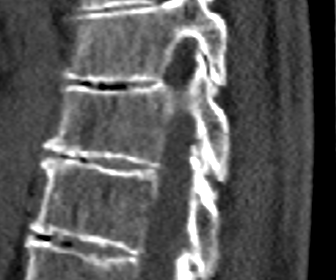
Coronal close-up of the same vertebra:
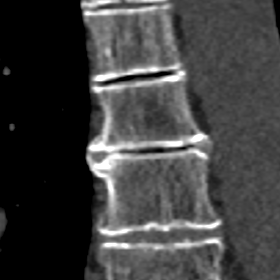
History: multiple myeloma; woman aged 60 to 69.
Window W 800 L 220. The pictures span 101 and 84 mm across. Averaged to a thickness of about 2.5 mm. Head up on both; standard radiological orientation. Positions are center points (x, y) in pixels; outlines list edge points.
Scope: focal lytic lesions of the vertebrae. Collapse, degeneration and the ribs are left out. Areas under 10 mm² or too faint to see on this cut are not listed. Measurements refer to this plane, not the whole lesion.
Sagittal and coronal CT close-ups of one vertebra, standard (polyenergetic) image; non-contrast, dual-layer spectral CT.
Thoracic spine.
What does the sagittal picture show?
Focal lytic lesion, 8 by 4 mm, at center (86, 131).
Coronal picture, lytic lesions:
Focal lytic lesion, 14 by 8 mm, at center (161, 115).
Focal lytic lesion, 10 by 6 mm, at center (183, 202).
Focal lytic lesion, partly visible, at center (189, 271).
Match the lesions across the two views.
Sagittal center (86, 131) matches coronal center (161, 115); AP 4 mm, transverse 11 mm, craniocaudal 11 mm.